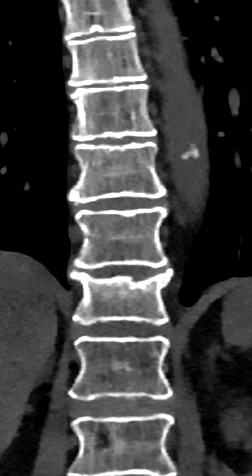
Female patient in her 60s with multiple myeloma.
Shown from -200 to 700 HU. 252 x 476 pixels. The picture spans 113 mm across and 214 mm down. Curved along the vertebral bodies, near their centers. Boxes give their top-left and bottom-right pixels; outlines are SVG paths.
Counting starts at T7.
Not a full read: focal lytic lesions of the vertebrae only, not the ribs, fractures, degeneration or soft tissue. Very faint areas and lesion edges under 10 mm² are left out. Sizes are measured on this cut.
Coronal CT reformat of the spine, monoenergetic 40 keV image; non-contrast, dual-layer spectral CT.
Levels shown: T7 to L2.
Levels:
T7: x1=63 y1=0 x2=132 y2=36
T8: x1=68 y1=34 x2=145 y2=85
T9: x1=73 y1=85 x2=156 y2=139
T10: x1=70 y1=143 x2=165 y2=202
T11: x1=75 y1=207 x2=167 y2=267
T12: x1=71 y1=270 x2=171 y2=323
L1: x1=68 y1=337 x2=171 y2=399
L2: x1=68 y1=414 x2=176 y2=475
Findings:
Partly shown focal lytic lesion, at x1=82 y1=0 x2=93 y2=11.
6 by 4 mm focal lytic lesion, at x1=100 y1=113 x2=111 y2=123.
4 by 3 mm focal lytic lesion, at x1=103 y1=161 x2=111 y2=168.
11 by 7 mm focal lytic lesion, at x1=95 y1=366 x2=118 y2=381.
13 by 9 mm focal lytic lesion, at x1=130 y1=356 x2=156 y2=376.
12 by 6 mm focal lytic lesion, at x1=95 y1=425 x2=108 y2=449.